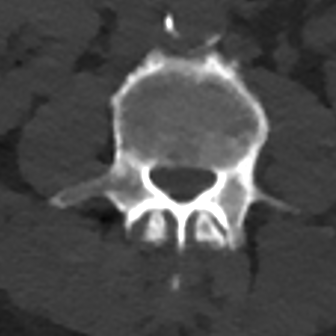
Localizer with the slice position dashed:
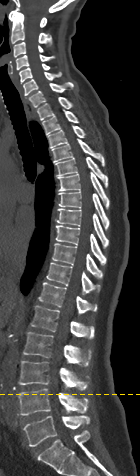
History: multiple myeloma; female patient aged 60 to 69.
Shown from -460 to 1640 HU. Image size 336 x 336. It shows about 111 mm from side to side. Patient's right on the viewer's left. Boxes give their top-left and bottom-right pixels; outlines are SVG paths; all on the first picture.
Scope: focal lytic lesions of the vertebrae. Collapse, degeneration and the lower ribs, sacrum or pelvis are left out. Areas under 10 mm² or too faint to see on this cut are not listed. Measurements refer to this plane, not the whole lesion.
First image: transverse CT image centered on the spine, monoenergetic 40 keV image; low-dose technique without contrast.
Levels in the slice: L3 and L4.
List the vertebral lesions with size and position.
No lytic lesion is recorded on this cut.